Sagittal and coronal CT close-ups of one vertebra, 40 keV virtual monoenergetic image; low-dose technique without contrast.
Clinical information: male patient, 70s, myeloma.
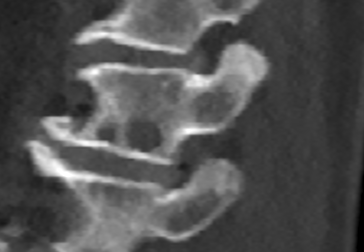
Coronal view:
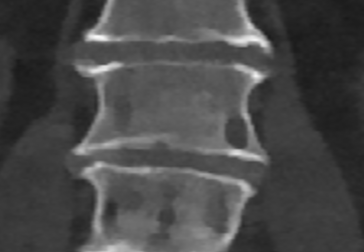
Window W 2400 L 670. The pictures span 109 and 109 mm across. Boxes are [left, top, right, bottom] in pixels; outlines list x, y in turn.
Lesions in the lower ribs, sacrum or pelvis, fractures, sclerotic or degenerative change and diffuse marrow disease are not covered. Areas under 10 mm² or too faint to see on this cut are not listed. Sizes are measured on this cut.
Region: thoracic and lumbar spine.
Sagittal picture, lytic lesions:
6 x 4 mm focal osteolytic lesion, at [98, 127, 114, 141].
11 x 10 mm focal osteolytic lesion, at [125, 115, 161, 152].
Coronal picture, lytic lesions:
- 10 x 5 mm focal osteolytic lesion, at [114, 99, 131, 130].
- 12 x 7 mm focal osteolytic lesion, at [225, 111, 247, 148].
- 8 x 4 mm focal osteolytic lesion, at [102, 198, 116, 224].
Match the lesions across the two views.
The lesion at [125, 115, 161, 152] (sagittal) is the one at [225, 111, 247, 148] (coronal): 11 mm front to back, 7 mm side to side, 11 mm tall.